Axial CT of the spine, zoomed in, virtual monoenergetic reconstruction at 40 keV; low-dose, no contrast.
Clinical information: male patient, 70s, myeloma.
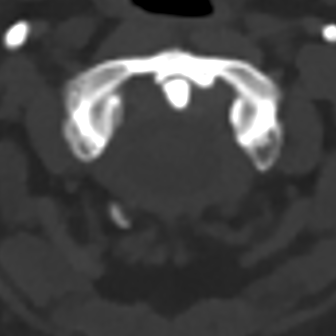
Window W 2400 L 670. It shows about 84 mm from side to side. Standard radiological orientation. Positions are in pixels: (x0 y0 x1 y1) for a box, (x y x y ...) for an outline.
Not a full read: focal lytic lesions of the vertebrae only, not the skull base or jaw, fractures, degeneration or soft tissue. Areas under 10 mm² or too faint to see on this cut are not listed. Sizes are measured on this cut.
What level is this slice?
The slice cuts parts of C1 and C2.
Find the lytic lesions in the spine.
No focal lytic lesion is marked on this image.